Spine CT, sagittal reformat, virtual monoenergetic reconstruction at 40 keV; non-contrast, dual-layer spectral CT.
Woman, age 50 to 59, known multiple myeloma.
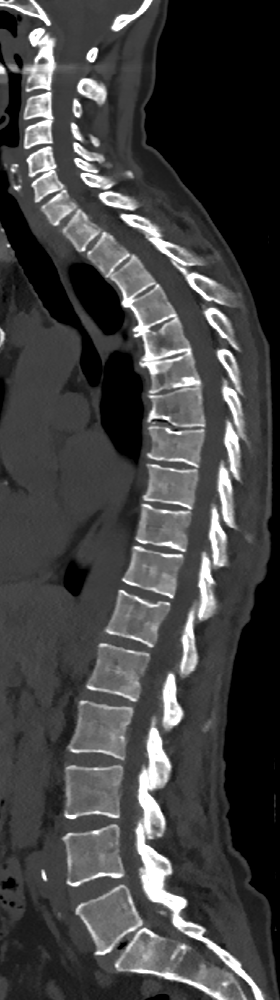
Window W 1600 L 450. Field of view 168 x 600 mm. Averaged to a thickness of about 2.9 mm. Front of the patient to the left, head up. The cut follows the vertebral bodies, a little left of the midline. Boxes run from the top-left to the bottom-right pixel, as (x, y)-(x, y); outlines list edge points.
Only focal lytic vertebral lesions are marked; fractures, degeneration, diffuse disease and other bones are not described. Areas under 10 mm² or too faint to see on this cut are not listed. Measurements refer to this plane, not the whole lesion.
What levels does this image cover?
Levels shown: C1 to L5.
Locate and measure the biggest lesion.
Lytic lesion, 12 x 10 mm, at (155, 333)-(172, 350).
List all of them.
Lytic lesion, 12 x 10 mm, at (155, 333)-(172, 350).
Lytic lesion, 7 x 5 mm, at (157, 373)-(164, 384).
Lytic lesion, 10 x 5 mm, at (164, 406)-(179, 413).
Lytic lesion, 10 x 8 mm, at (146, 522)-(161, 535).
Lytic lesion, 4 x 3 mm, at (112, 659)-(117, 664).